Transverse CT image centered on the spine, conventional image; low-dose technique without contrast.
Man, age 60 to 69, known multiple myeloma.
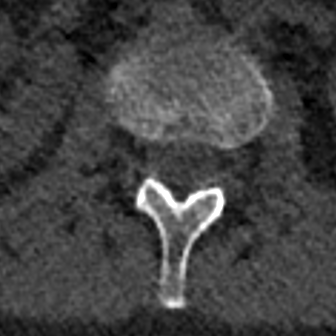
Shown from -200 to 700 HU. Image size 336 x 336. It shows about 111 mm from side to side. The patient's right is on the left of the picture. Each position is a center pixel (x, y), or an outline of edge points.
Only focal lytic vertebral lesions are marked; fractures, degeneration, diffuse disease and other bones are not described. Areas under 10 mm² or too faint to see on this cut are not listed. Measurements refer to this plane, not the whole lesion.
The slice lies in the lumbar spine.
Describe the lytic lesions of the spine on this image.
No focal lytic lesion is marked on this image.